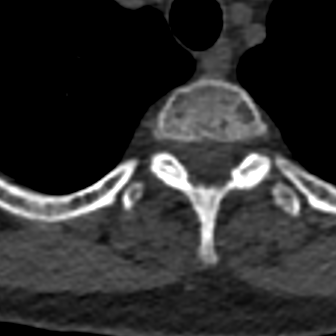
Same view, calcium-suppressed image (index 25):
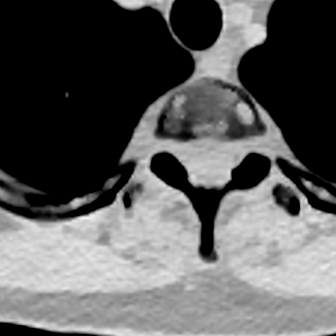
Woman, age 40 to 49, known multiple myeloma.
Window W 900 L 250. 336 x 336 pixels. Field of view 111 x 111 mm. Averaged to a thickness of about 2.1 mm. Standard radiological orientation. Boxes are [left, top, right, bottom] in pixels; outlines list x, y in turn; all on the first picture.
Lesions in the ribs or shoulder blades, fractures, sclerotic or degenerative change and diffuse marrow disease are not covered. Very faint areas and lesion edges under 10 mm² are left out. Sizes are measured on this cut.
Top picture: axial CT slice, enlarged on the vertebra, conventional reconstruction; low-dose, no contrast.
The slice lies in the thoracic spine.
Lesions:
7 by 4 mm focal lytic lesion, at [237, 104, 254, 123].
Summary: one focal lytic lesion.